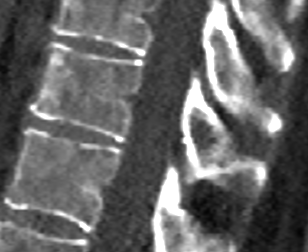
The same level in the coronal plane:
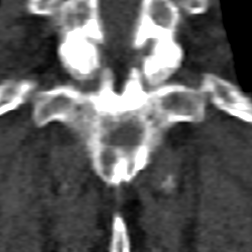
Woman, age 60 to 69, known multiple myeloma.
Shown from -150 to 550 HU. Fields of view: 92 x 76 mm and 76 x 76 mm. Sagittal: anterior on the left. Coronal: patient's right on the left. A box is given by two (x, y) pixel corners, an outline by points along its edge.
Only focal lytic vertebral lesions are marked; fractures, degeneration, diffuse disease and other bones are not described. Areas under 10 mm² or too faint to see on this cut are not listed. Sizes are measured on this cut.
Two enlarged CT reformats of a vertebra, sagittal then coronal, standard (polyenergetic) image; non-contrast, dual-layer spectral CT.
Thoracic spine.
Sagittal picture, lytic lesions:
0.9 x 0.6 cm lytic lesion, at (194, 122)-(215, 148).
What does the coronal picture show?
1.0 x 0.7 cm lytic lesion, at (110, 124)-(141, 149).
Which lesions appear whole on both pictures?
The lesion at (194, 122)-(215, 148) (sagittal) is the one at (110, 124)-(141, 149) (coronal): 6 mm front to back, 9 mm side to side, 8 mm tall.